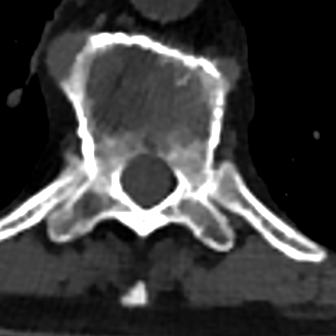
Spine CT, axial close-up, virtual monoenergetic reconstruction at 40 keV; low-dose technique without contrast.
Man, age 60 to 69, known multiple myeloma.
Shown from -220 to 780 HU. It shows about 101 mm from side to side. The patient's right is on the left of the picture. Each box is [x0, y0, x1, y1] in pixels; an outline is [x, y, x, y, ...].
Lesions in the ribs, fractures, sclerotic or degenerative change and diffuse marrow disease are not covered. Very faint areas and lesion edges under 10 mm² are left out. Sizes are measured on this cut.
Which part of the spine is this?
The slice lies in the thoracic spine.
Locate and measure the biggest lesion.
42 by 31 mm osteolytic lesion, outline [117, 43, 149, 50, 162, 65, 170, 61, 185, 66, 179, 85, 191, 74, 199, 77, 209, 113, 209, 134, 202, 142, 197, 138, 182, 146, 171, 128, 165, 145, 158, 132, 152, 158, 142, 130, 110, 128, 96, 141, 93, 133, 99, 135, 99, 126, 86, 81, 96, 55].